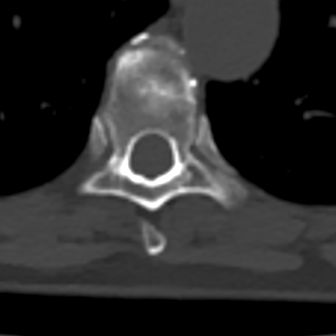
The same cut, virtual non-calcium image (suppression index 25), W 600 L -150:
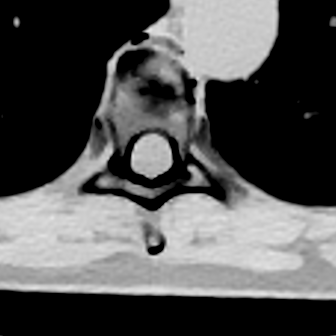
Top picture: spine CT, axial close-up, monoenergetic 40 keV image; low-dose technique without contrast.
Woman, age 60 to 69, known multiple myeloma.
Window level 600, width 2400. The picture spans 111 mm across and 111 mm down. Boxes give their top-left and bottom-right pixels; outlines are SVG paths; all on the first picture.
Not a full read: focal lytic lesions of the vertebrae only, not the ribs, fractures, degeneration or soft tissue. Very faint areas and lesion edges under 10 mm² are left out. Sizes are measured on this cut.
Thoracic spine.
Vertebra: x1=84 y1=51 x2=239 y2=210.
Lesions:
No lytic lesion is recorded on this cut.